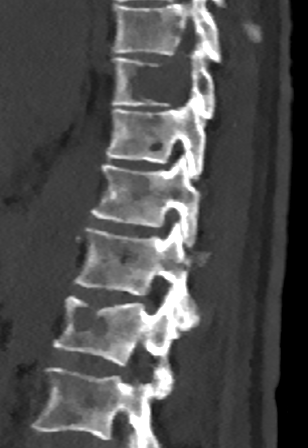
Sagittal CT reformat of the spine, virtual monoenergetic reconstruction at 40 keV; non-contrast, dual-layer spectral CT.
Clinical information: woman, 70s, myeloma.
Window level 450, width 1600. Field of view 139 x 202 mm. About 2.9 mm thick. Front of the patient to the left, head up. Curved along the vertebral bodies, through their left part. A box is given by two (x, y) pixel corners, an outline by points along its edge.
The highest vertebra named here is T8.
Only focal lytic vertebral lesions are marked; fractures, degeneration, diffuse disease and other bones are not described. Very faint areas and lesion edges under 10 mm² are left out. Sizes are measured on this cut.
The image shows T8 to L2.
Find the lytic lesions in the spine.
- 31 x 17 mm lytic lesion, outline (171, 62) (190, 63) (188, 87) (170, 88) (164, 94) (163, 101) (148, 99) (143, 102) (130, 96) (129, 78) (136, 72) (137, 67) (157, 67).
- 5 x 3 mm lytic lesion, at (199, 80)-(205, 90).
- 6 x 4 mm lytic lesion, at (150, 139)-(161, 150).
- 4 x 4 mm lytic lesion, at (132, 191)-(140, 199).
- 6 x 4 mm lytic lesion, at (121, 250)-(129, 262).
- 18 x 12 mm lytic lesion, at (73, 306)-(107, 336).